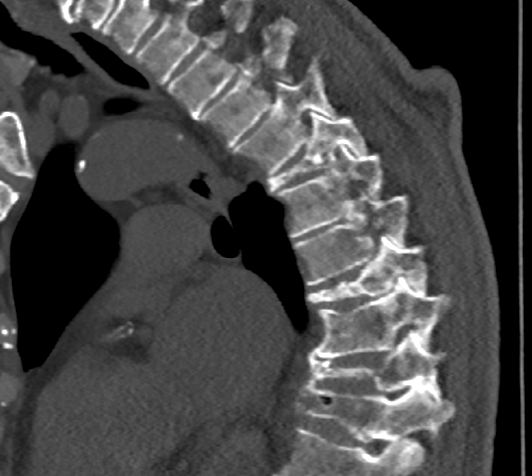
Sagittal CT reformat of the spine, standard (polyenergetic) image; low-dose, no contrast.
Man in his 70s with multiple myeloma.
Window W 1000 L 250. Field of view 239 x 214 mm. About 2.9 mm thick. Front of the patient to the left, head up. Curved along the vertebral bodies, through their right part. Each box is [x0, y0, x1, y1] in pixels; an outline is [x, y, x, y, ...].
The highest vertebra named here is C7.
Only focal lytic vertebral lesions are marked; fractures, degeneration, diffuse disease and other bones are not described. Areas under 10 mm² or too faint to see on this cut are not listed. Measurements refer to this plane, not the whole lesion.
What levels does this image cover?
Vertebrae in view: C7 to L1.
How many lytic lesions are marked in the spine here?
Seven focal osteolytic lesions.
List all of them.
8 mm focal osteolytic lesion, at [210, 73, 223, 85].
6 mm focal osteolytic lesion, at [230, 104, 241, 114].
11 mm focal osteolytic lesion, at [260, 133, 281, 154].
4 mm focal osteolytic lesion, at [332, 326, 339, 334].
16 mm focal osteolytic lesion, at [356, 309, 385, 339].
18 mm focal osteolytic lesion, outline [406, 354, 411, 354, 417, 358, 417, 362, 412, 368, 411, 373, 396, 382, 385, 381, 382, 378, 382, 375, 393, 359, 398, 360, 396, 370, 401, 375, 405, 374, 408, 369, 408, 362, 405, 358].
15 mm focal osteolytic lesion, at [341, 408, 374, 424].